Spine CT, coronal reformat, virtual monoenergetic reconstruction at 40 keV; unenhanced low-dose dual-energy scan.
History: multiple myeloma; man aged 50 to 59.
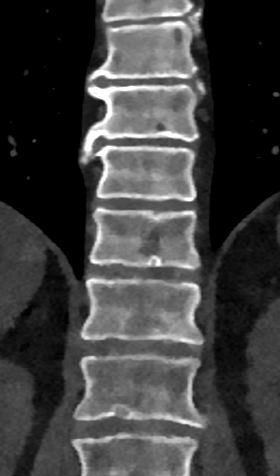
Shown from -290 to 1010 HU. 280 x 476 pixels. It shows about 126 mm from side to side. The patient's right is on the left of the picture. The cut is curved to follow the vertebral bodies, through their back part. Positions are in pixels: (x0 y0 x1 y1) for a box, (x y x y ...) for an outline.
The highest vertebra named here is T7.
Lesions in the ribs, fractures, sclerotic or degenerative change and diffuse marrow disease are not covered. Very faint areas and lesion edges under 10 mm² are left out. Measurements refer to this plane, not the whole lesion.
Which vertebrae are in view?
The image shows T7 to L2.
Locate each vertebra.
T7: (103 0 192 19)
T8: (95 21 197 77)
T9: (85 85 198 149)
T10: (85 146 196 200)
T11: (90 208 200 267)
T12: (82 278 202 344)
L1: (73 355 204 426)
L2: (73 434 196 475)
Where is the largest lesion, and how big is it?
Lytic lesion, 11 by 5 mm, at (147 232 159 254).
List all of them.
Lytic lesion, 4 by 3 mm, at (112 54 119 62).
Lytic lesion, 6 by 3 mm, at (174 29 180 42).
Lytic lesion, 4 by 3 mm, at (156 123 164 129).
Lytic lesion, 11 by 5 mm, at (147 232 159 254).